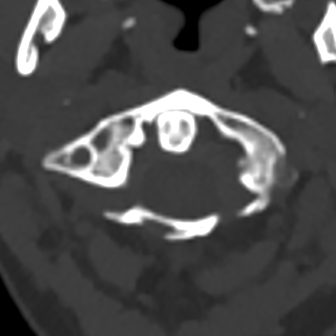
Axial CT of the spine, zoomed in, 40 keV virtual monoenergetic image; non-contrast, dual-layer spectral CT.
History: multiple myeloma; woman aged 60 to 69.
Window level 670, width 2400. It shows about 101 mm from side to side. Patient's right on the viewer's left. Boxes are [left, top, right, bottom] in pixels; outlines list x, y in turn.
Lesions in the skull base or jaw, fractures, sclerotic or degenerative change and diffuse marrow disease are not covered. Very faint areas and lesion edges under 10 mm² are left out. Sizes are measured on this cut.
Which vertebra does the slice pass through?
Levels in the slice: C1 and C2.
C1 lies at [43, 89, 296, 238].
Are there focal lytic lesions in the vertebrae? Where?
No focal lytic lesion is marked on this image.